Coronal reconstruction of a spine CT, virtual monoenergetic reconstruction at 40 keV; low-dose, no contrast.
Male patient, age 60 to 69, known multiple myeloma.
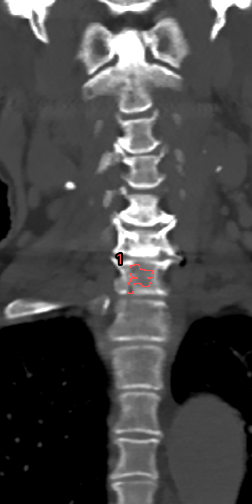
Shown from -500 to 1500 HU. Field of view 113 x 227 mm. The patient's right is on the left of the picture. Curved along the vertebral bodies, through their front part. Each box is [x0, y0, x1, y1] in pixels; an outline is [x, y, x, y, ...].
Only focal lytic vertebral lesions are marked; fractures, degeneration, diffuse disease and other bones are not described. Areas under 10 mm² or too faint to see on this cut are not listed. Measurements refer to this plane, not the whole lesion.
The image shows C1 to T5.
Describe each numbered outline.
1. Osteolytic lesion, 14 x 11 mm, outline [135, 265, 137, 265, 140, 270, 151, 271, 152, 276, 146, 277, 147, 279, 150, 279, 147, 285, 143, 285, 140, 282, 134, 282, 132, 284, 132, 290, 129, 292, 128, 285, 131, 279, 138, 278, 137, 276, 133, 276, 130, 272, 131, 266].